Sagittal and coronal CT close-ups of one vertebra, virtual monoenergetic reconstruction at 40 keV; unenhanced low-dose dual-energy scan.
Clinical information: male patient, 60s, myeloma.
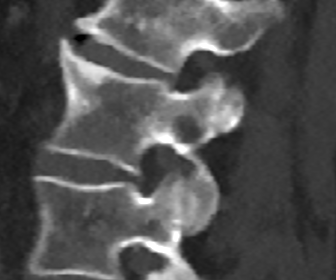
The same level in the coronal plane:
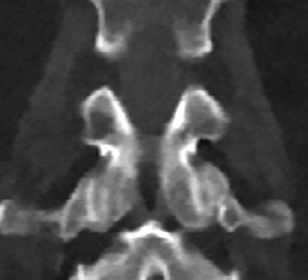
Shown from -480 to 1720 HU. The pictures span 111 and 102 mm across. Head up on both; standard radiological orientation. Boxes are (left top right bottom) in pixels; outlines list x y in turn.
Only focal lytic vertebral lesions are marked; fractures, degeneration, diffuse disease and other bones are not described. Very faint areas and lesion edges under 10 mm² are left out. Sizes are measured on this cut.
Region: lumbar spine.
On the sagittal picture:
- 10 by 6 mm focal lytic lesion, in 2 parts (size of the first), outline (131 25 138 31 136 43 145 46 146 50 144 51 141 47 133 49 125 43 125 30) and (125 0 145 14).
- 8 by 6 mm focal lytic lesion, at (177 120 199 140).
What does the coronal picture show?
Partly shown focal lytic lesion, outline (105 0 207 0 207 7 199 23 189 24 185 28 184 20 174 13 171 28 168 21 163 24 159 18 153 29 147 19 140 22 140 11 132 8 136 22 126 19 120 28 111 30 105 19).
8 by 6 mm focal lytic lesion, at (92 116 112 134).
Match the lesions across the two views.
The lesion at (177 120 199 140) (sagittal) is the one at (92 116 112 134) (coronal): 7 mm front to back, 7 mm side to side, 7 mm tall.